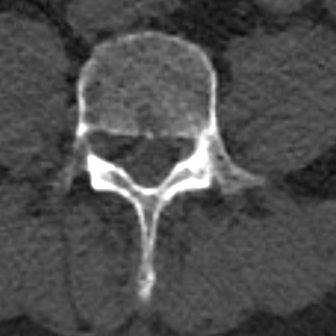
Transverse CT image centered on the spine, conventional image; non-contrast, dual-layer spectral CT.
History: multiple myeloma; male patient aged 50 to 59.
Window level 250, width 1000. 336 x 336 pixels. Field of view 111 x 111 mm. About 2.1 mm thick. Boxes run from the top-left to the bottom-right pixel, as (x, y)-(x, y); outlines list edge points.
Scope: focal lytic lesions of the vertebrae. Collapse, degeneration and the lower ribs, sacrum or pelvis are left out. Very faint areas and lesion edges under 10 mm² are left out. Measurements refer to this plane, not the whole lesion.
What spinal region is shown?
Region: lumbar spine.
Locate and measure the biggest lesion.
Focal lytic lesion, 0.9 x 0.7 cm, outline (142, 106) (148, 106) (149, 112) (158, 119) (158, 127) (154, 131) (138, 126) (136, 118).
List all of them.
Focal lytic lesion, 0.7 x 0.5 cm, at (85, 82)-(102, 102).
Focal lytic lesion, 0.9 x 0.7 cm, outline (142, 106) (148, 106) (149, 112) (158, 119) (158, 127) (154, 131) (138, 126) (136, 118).